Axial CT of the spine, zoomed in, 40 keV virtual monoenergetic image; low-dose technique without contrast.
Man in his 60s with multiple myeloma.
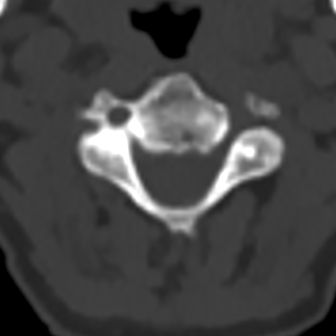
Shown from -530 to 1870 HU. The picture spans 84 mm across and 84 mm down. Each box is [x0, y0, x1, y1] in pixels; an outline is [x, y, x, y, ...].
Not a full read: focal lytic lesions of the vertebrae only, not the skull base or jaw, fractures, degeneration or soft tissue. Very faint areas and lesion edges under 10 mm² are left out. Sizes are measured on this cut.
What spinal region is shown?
Region: cervical spine.
This is C3.
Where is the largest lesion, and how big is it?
- 1.0 x 0.4 cm lytic lesion, outline [170, 86, 191, 93, 191, 98, 172, 99, 164, 106, 156, 106, 156, 100].